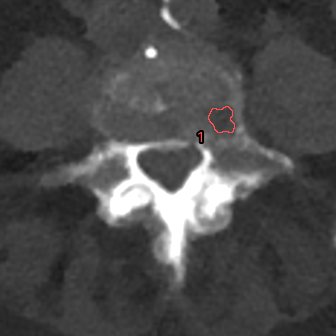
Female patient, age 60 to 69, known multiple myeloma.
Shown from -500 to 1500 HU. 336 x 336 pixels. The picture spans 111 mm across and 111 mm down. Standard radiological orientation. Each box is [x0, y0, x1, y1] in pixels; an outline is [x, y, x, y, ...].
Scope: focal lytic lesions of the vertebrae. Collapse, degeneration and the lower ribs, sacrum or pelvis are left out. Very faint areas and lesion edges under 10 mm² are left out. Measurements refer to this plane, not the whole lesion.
Transverse CT image centered on the spine, 40 keV virtual monoenergetic image; unenhanced low-dose dual-energy scan.
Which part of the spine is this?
Region: lumbar spine.
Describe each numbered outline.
1. Focal osteolytic lesion, 10 mm, at [209, 107, 233, 131].